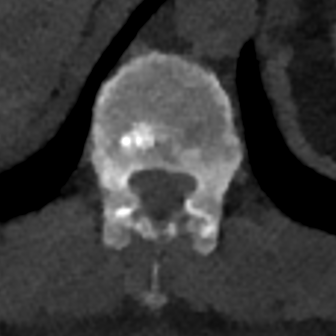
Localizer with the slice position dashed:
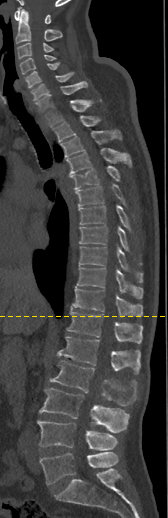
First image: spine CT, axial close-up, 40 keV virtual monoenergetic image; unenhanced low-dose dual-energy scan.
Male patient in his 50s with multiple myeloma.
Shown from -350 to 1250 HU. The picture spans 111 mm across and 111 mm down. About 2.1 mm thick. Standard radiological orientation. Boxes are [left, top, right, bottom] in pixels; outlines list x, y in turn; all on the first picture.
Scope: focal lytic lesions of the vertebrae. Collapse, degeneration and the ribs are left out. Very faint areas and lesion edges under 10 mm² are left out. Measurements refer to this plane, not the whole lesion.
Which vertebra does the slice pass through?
The slice passes through T12.
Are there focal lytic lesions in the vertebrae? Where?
No lytic lesion is recorded on this cut.